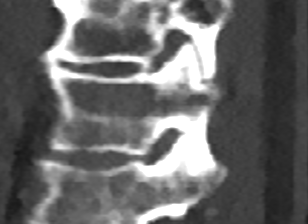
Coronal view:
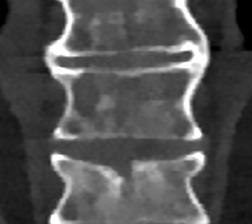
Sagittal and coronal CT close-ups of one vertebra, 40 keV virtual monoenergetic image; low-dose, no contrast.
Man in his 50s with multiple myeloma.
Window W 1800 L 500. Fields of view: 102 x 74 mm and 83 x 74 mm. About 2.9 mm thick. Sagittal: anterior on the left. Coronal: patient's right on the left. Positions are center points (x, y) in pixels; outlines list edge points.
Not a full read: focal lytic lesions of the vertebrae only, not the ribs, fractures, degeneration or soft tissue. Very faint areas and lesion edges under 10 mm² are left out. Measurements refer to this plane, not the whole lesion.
The pictures show the thoracic spine.
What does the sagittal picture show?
| Finding | Size | Location |
|---|---|---|
| focal osteolytic lesion | 28 by 16 mm | in 2 parts (size of the first), outline (139, 6) (149, 6) (148, 18) (140, 27) (151, 37) (151, 47) (145, 52) (110, 52) (97, 56) (84, 52) (75, 44) (75, 24) (83, 21) (90, 27) (99, 22) (106, 24) (104, 28) (107, 31) (115, 29) (123, 34) (126, 28) (118, 18) and center (105, 6) |
| focal osteolytic lesion | 34 by 11 mm | in 2 parts (size of the first), outline (72, 82) (145, 84) (154, 92) (154, 99) (157, 102) (164, 100) (166, 106) (156, 107) (154, 111) (139, 116) (121, 116) (102, 104) (102, 115) (98, 115) (74, 105) (66, 87) and center (88, 134) |
| focal osteolytic lesion | partly shown | outline (125, 171) (132, 173) (129, 179) (125, 179) (119, 186) (122, 190) (122, 197) (118, 203) (112, 202) (112, 192) (107, 183) (91, 191) (99, 199) (98, 203) (92, 202) (93, 199) (89, 197) (84, 201) (65, 205) (65, 212) (60, 217) (63, 219) (62, 223) (49, 223) (49, 217) (57, 215) (56, 198) (61, 194) (61, 182) (72, 180) (88, 183) (87, 177) (104, 177) (103, 180) (107, 182) (107, 177) (117, 176) |
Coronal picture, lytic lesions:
| Label | Size on this cut | Position |
|---|---|---|
| focal osteolytic lesion | partly shown | outline (71, 0) (134, 0) (134, 20) (152, 27) (159, 27) (159, 19) (163, 17) (152, 0) (169, 0) (178, 17) (196, 35) (191, 38) (182, 34) (172, 45) (135, 45) (130, 50) (111, 50) (115, 41) (126, 36) (126, 30) (121, 26) (98, 28) (103, 18) (110, 22) (123, 20) (121, 10) (107, 10) (96, 12) (88, 21) (86, 28) (91, 34) (91, 43) (72, 46) (77, 38) (74, 26) (80, 14) (72, 8) |
| focal osteolytic lesion | 28 by 15 mm | in 4 parts (size of the first), outline (182, 71) (188, 73) (189, 78) (182, 94) (173, 99) (173, 106) (166, 106) (162, 99) (150, 96) (138, 106) (138, 111) (125, 113) (118, 122) (118, 115) (111, 110) (116, 105) (120, 90) (108, 89) (107, 80) (112, 77) (115, 79) (139, 77) (142, 93) (161, 95) (164, 91) (161, 74), center (85, 96), center (180, 123) and center (74, 127) |
| focal osteolytic lesion | 7 by 4 mm | center (69, 209) |
| focal osteolytic lesion | 9 by 5 mm | center (174, 181) |